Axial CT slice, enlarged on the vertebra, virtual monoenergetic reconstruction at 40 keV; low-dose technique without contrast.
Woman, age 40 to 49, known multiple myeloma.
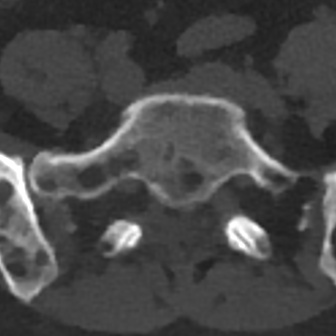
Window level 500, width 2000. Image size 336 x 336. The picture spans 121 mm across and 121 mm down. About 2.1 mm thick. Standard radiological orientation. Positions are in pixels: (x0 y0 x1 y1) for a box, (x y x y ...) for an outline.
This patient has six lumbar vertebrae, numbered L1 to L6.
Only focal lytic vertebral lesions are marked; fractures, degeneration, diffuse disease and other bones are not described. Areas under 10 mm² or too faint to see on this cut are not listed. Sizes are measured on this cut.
The slice lies in the lumbar spine.
The slice passes through L6.
The vertebra's cross-section is at (28 95 295 249).
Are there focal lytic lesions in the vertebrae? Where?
[{"label": "osteolytic lesion", "size": "17 mm", "location": "outline (111 159 121 163 118 175 108 173 105 180 97 186 83 186 79 182 78 174 91 166 107 168)"},
{"label": "osteolytic lesion", "size": "8 mm", "location": "(180 171 203 192)"}]